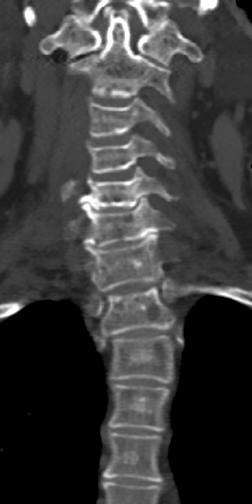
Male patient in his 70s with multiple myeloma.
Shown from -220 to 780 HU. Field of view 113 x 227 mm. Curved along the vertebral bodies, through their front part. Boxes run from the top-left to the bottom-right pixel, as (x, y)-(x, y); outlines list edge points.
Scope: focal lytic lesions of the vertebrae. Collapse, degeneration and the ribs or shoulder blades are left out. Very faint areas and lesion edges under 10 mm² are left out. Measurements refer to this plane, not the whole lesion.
Spine CT, coronal reformat, virtual monoenergetic reconstruction at 80 keV; unenhanced low-dose dual-energy scan.
Levels shown: C1 to T5.
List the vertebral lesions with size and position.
5 mm osteolytic lesion, at (123, 215)-(133, 222). Osteolytic lesion, 8 mm, at (147, 304)-(159, 320).
Summary: two osteolytic lesions. Largest: 8 mm.